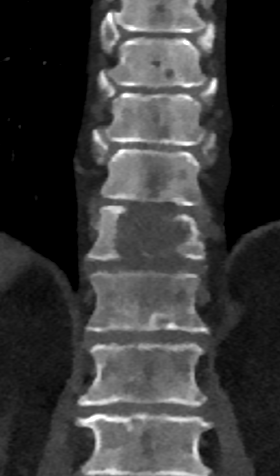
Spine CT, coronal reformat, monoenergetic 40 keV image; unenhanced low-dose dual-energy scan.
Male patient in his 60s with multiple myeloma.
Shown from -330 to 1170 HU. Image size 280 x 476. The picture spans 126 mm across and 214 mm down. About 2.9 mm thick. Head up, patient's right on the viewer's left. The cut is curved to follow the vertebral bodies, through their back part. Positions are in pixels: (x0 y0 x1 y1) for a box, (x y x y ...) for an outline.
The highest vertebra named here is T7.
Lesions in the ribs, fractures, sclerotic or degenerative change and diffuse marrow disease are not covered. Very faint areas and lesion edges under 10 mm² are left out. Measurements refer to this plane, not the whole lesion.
The image shows T7 to L2.
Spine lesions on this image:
[{"label": "lytic lesion", "size": "4 x 3 mm", "location": "(166 69 172 77)"},
{"label": "lytic lesion", "size": "35 x 20 mm", "location": "outline (129 211 180 222 189 231 174 249 123 256 114 247 113 239 118 232 119 215)"},
{"label": "lytic lesion", "size": "6 x 4 mm", "location": "(175 290 185 301)"}]